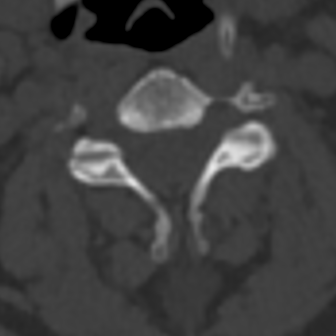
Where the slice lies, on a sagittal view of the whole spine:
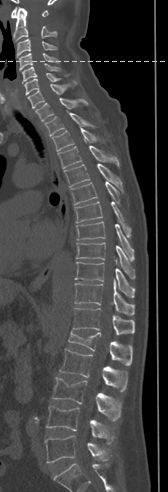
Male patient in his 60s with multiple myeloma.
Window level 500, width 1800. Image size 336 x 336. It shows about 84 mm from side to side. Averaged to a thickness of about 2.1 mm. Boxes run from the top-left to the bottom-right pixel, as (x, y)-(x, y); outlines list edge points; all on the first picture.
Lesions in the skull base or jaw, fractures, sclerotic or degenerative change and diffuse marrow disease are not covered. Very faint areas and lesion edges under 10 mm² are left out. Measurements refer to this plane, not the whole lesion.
First image: axial CT of the spine, zoomed in, standard (polyenergetic) image; low-dose technique without contrast.
The slice cuts parts of C4 and C5.
C4 lies at (70, 70)-(274, 259).
Spine lesions on this image:
No lytic lesion was outlined on this cut.